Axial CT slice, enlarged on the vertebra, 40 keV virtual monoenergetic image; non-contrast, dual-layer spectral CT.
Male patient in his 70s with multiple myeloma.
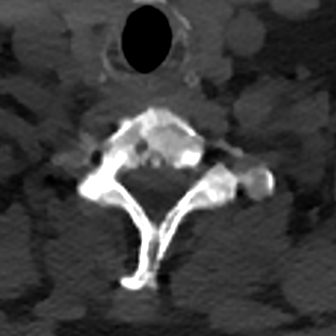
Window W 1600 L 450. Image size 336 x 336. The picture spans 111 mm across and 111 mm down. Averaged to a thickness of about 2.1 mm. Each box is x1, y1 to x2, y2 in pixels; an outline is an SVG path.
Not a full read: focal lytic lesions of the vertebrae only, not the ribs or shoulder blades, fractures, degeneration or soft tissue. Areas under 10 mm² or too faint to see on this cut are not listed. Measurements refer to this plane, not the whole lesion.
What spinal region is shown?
Region: cervical and thoracic spine.
Levels in the slice: C7 and T1.
C7 lies at x1=56 y1=109 x2=241 y2=289.
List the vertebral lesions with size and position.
No focal lytic lesion is marked on this image.